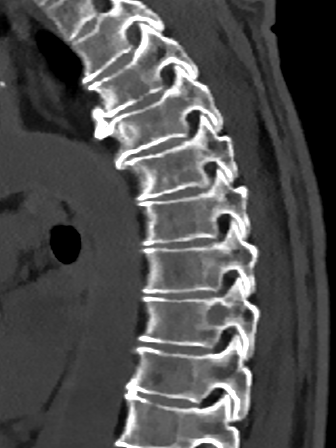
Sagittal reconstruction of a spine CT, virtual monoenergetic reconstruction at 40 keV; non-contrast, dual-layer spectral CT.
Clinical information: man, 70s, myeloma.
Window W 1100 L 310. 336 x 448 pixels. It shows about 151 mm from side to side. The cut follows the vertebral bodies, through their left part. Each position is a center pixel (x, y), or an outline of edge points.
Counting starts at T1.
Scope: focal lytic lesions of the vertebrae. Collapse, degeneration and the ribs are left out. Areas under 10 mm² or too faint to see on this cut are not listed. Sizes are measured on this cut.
Vertebrae in view: T1 to T10.
Recorded lesions:
Osteolytic lesion, 0.7 x 0.5 cm, at center (137, 91). 0.8 x 0.6 cm osteolytic lesion, at center (216, 313). 0.4 x 0.4 cm osteolytic lesion, at center (156, 378).
In all, three osteolytic lesions on this image.